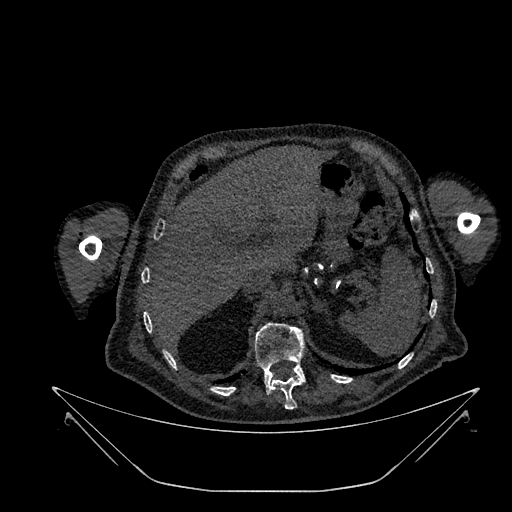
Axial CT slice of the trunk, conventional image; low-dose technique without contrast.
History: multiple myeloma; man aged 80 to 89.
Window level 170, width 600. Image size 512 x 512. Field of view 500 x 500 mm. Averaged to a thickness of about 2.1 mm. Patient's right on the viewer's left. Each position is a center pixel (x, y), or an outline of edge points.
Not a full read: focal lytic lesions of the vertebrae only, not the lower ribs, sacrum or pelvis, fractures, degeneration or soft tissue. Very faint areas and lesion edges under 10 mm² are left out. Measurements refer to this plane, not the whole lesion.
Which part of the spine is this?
Thoracic and lumbar spine.
Levels in the slice: T12 and L1.
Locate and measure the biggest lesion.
Osteolytic lesion, 15 x 11 mm, at center (264, 351).
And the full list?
- Osteolytic lesion, 15 x 11 mm, at center (264, 351).
- Osteolytic lesion, 10 x 8 mm, at center (285, 334).